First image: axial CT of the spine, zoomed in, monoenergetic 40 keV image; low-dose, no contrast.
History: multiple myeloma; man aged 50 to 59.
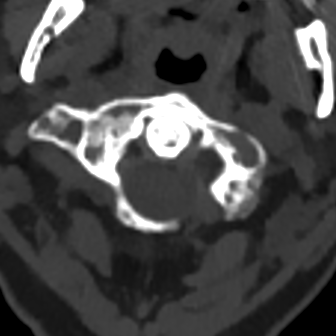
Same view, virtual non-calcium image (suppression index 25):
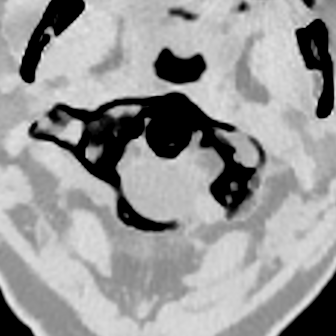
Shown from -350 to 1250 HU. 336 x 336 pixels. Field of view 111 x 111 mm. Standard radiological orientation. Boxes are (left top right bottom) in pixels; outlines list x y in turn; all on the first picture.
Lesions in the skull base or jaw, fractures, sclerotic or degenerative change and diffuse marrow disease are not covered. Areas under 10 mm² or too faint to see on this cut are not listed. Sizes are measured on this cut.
The slice cuts parts of C1 and C2.
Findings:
No lytic lesion is recorded on this cut.